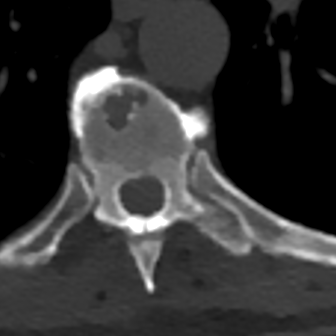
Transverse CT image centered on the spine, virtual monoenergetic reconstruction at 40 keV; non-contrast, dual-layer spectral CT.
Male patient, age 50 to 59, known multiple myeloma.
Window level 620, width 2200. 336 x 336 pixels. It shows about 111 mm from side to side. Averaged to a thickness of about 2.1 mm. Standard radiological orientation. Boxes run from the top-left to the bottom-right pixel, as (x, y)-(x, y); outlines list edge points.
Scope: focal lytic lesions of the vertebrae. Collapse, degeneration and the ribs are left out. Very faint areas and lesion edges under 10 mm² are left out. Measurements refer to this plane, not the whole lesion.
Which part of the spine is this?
The slice lies in the thoracic spine.
Vertebra: (71, 66)-(250, 252).
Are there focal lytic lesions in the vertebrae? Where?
16 by 11 mm lytic lesion, outline (140, 90) (146, 93) (146, 103) (134, 101) (126, 115) (126, 123) (116, 130) (107, 121) (109, 115) (103, 111) (107, 96) (121, 96) (125, 91) (136, 93).